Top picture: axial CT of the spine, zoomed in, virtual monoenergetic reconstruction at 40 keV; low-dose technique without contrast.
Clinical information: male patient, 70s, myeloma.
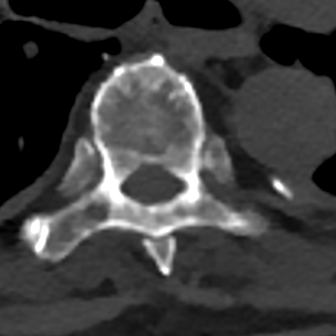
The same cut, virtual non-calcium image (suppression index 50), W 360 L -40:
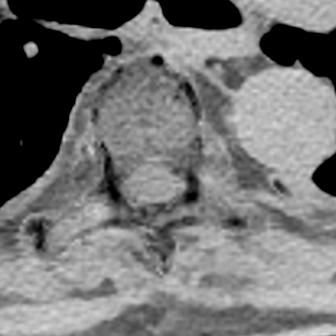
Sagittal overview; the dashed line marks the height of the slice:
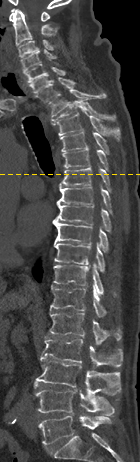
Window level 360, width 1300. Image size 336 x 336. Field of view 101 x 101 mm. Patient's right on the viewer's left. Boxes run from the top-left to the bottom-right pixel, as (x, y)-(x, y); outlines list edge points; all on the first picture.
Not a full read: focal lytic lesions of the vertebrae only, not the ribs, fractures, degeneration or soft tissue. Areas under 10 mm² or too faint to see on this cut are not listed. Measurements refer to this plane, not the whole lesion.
The slice cuts parts of T5 and T6.
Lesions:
No focal lytic lesion is marked on this image.